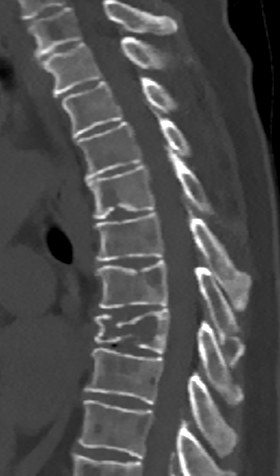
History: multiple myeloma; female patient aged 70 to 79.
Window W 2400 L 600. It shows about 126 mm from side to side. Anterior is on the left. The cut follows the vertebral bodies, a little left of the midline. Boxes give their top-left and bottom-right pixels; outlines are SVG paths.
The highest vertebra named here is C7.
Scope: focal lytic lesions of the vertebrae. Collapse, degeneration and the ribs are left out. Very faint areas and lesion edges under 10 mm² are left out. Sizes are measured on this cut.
Spine CT, sagittal reformat, virtual monoenergetic reconstruction at 40 keV; low-dose, no contrast.
Levels shown: C7 to T11.
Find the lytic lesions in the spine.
| Label | Size on this cut | Position |
|---|---|---|
| focal osteolytic lesion | 8 mm | x1=47 y1=22 x2=61 y2=39 |
| focal osteolytic lesion | 12 mm | x1=101 y1=182 x2=117 y2=206 |
| focal osteolytic lesion | 5 mm | x1=145 y1=232 x2=154 y2=238 |
| focal osteolytic lesion | 10 mm | x1=147 y1=268 x2=161 y2=288 |
| focal osteolytic lesion | 26 mm | x1=102 y1=317 x2=158 y2=343 |
| focal osteolytic lesion | 11 mm | x1=119 y1=359 x2=141 y2=374 |
| focal osteolytic lesion | 4 mm | x1=94 y1=425 x2=100 y2=433 |
| focal osteolytic lesion | 8 mm | x1=136 y1=417 x2=146 y2=432 |
| focal osteolytic lesion | partly visible | x1=84 y1=465 x2=100 y2=475 |